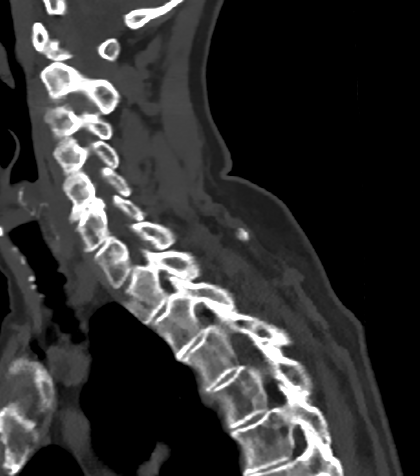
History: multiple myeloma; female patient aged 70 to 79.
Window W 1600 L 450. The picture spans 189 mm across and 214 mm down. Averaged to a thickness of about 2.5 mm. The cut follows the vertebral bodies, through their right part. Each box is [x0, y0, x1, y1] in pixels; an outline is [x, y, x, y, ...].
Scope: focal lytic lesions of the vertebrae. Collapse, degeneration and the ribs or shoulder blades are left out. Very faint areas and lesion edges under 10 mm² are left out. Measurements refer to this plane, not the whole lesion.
Sagittal CT reformat of the spine, virtual monoenergetic reconstruction at 40 keV; low-dose technique without contrast.
The image shows C1 to T6.
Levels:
C1: [32, 23, 119, 60]; C2: [42, 62, 119, 113]; C3: [47, 107, 112, 143]; C4: [54, 139, 117, 178]; C5: [64, 168, 130, 220]; C6: [77, 196, 143, 250]; C7: [95, 222, 174, 287]; T1: [126, 234, 245, 323]; T2: [153, 278, 233, 357]; T3: [184, 305, 286, 389]; T4: [213, 343, 311, 427]; T5: [232, 387, 330, 472]; T6: [248, 433, 343, 475]
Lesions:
| Label | Size on this cut | Position |
|---|---|---|
| osteolytic lesion | 0.8 x 0.3 cm | [86, 228, 97, 242] |
| osteolytic lesion | 0.5 x 0.3 cm | [258, 328, 268, 336] |
| osteolytic lesion | 1.6 x 0.9 cm | outline [231, 385, 236, 385, 242, 395, 245, 398, 248, 398, 251, 403, 251, 410, 240, 418, 235, 417, 236, 406, 234, 399, 227, 391, 227, 388] |
| osteolytic lesion | 0.8 x 0.5 cm | seen as 2 separate areas, of which the first was measured, [264, 428, 275, 443] and [280, 427, 288, 435] |